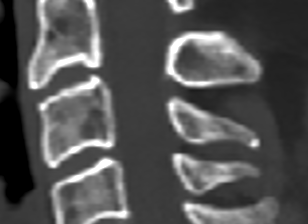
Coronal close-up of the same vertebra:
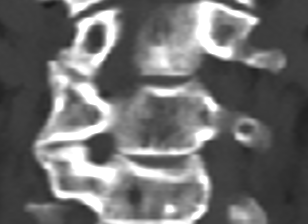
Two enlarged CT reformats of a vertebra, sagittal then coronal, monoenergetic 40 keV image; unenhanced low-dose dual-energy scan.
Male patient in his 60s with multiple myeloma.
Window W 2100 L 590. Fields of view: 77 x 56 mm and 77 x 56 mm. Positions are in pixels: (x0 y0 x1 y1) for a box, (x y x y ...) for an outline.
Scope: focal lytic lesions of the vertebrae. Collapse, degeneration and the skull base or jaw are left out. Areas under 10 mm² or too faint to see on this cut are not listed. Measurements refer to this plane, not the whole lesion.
Region: cervical spine.
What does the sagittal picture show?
- Partly shown focal osteolytic lesion, outline (76 0 82 0 83 28 56 31 50 39 49 32 56 30 54 21 73 14).
- 8 mm focal osteolytic lesion, at (80 108 106 138).
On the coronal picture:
6 mm focal osteolytic lesion, at (91 26 101 48).
14 mm focal osteolytic lesion, at (138 97 179 143).
6 mm focal osteolytic lesion, at (126 184 141 208).
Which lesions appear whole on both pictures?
Sagittal (80 108 106 138) matches coronal (138 97 179 143); AP 7 mm, transverse 10 mm, craniocaudal 12 mm.